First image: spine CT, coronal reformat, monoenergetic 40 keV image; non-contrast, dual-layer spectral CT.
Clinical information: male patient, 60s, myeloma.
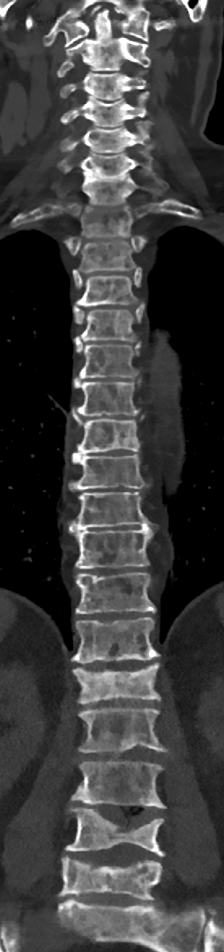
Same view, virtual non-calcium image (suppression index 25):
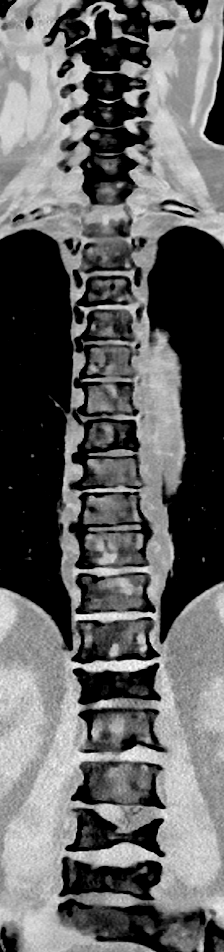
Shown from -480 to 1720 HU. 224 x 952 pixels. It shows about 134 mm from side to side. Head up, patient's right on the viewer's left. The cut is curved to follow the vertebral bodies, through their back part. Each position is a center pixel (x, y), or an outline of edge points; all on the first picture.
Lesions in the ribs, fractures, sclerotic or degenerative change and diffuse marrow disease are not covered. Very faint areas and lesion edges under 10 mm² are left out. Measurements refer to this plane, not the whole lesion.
The image shows C1 to L5.
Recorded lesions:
6 mm focal lytic lesion, at center (93, 136). 6 mm focal lytic lesion, at center (120, 214). 7 mm focal lytic lesion, at center (105, 295). 4 mm focal lytic lesion, at center (118, 283). Focal lytic lesion, 8 mm, at center (108, 331). 8 mm focal lytic lesion, at center (93, 365). Focal lytic lesion, 6 mm, at center (110, 390). Focal lytic lesion, 11 mm, at center (109, 433). Focal lytic lesion, 14 mm, in 2 parts (size of the first), center (99, 469) and center (132, 469). 7 mm focal lytic lesion, at center (131, 500). 10 mm focal lytic lesion, at center (139, 539). Focal lytic lesion, 7 mm, at center (128, 588). Focal lytic lesion, 9 mm, at center (113, 649). Focal lytic lesion, 10 mm, at center (141, 642). 19 mm focal lytic lesion, in 2 parts (size of the first), outline (110, 768) (120, 768) (121, 776) (124, 780) (124, 783) (127, 784) (127, 790) (125, 789) (121, 793) (120, 798) (119, 795) (115, 799) (114, 787) (117, 785) (117, 777) (114, 775) (108, 775) and center (143, 776). Focal lytic lesion, 13 mm, at center (86, 835).
Summary: 16 focal lytic lesions. The largest measures 19 mm.